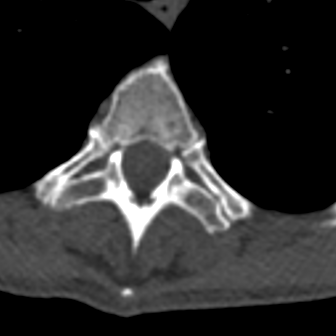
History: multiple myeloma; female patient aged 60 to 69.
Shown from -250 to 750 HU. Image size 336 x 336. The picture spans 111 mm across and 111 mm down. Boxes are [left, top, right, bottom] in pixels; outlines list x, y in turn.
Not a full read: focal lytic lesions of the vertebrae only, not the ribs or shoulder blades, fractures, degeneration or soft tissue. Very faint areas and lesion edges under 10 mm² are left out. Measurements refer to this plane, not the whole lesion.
Axial CT slice, enlarged on the vertebra, standard (polyenergetic) image; unenhanced low-dose dual-energy scan.
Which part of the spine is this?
The slice lies in the thoracic spine.
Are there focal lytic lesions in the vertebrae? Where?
No focal lytic lesion is marked on this image.